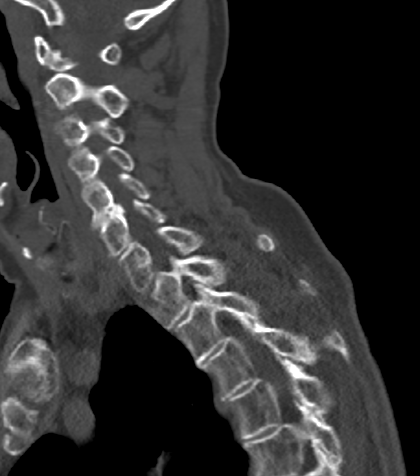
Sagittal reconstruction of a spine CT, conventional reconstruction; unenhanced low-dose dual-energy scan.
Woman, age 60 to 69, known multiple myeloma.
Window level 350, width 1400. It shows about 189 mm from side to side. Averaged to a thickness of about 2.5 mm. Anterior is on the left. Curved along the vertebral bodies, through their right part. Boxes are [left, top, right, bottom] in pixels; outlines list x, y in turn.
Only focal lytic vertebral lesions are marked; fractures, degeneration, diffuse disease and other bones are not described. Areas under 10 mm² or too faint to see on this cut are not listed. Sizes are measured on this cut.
Levels shown: C1 to T6.
Levels:
C1: [35, 36, 120, 71]; C2: [44, 74, 128, 118]; C3: [56, 117, 124, 150]; C4: [68, 146, 133, 187]; C5: [83, 173, 148, 227]; C6: [99, 200, 165, 255]; C7: [120, 226, 201, 290]; T1: [151, 234, 273, 328]; T2: [175, 281, 312, 363]; T3: [203, 318, 346, 399]; T4: [230, 360, 329, 438]; T5: [245, 404, 341, 475]; T6: [305, 451, 340, 475]
Spine lesions on this image:
0.8 x 0.3 cm focal osteolytic lesion, at [109, 233, 120, 248]. 0.7 x 0.5 cm focal osteolytic lesion, at [278, 339, 291, 351]. Focal osteolytic lesion, 1.5 x 0.8 cm, outline [250, 396, 255, 401, 257, 409, 264, 414, 264, 421, 262, 424, 253, 423, 249, 420, 250, 416, 248, 410, 241, 404, 241, 399]; attenuation near 10 HU. 0.8 x 0.4 cm focal osteolytic lesion, seen as 2 separate areas, of which the first was measured, [275, 443, 284, 458] and [291, 443, 297, 452].
Total: four focal osteolytic lesions. The largest measures 1.5 x 0.8 cm.